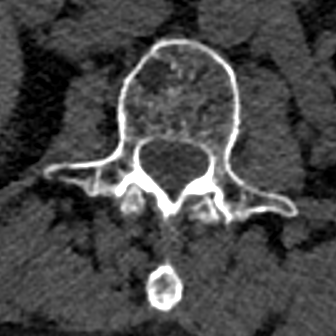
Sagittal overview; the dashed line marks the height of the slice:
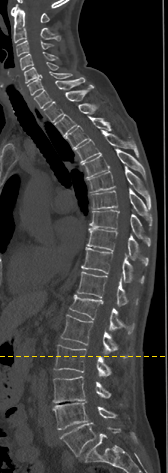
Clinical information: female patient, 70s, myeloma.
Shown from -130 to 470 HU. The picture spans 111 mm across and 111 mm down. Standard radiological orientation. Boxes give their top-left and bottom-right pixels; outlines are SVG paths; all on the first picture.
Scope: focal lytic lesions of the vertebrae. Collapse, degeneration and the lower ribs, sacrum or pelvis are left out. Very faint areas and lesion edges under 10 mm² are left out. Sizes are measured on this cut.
First image: transverse CT image centered on the spine, conventional reconstruction; non-contrast, dual-layer spectral CT.
Levels in the slice: L1 and L2.
Vertebra: x1=44 y1=39 x2=297 y2=220.
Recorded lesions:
- Osteolytic lesion, 11 x 5 mm, at x1=126 y1=104 x2=142 y2=134.
- Osteolytic lesion, 23 x 11 mm, outline M152 59H159L169 64L175 77L185 78L190 82L196 77V72L201 67H204L206 71L197 83L169 86L157 93H147L136 75L144 64Z.
- Osteolytic lesion, 8 x 3 mm, at x1=198 y1=99 x2=215 y2=117.